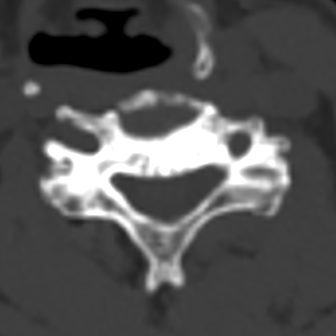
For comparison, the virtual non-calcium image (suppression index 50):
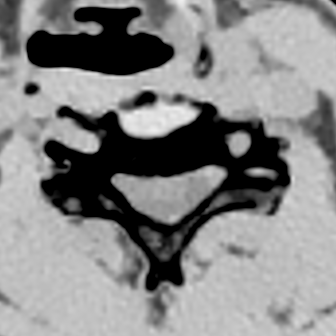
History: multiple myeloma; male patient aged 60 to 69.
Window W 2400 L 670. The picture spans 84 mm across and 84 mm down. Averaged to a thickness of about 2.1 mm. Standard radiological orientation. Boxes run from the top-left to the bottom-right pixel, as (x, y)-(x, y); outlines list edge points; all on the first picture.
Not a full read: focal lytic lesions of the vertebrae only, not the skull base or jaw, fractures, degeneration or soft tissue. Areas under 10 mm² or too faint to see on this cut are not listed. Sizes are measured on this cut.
First image: axial CT of the spine, zoomed in, monoenergetic 40 keV image; unenhanced low-dose dual-energy scan.
The slice lies in the cervical spine.
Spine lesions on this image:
No focal lytic lesion is marked on this image.